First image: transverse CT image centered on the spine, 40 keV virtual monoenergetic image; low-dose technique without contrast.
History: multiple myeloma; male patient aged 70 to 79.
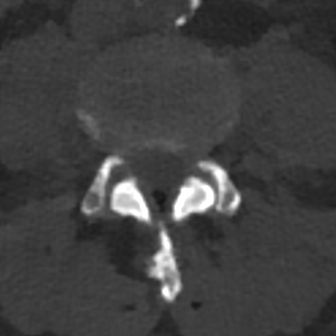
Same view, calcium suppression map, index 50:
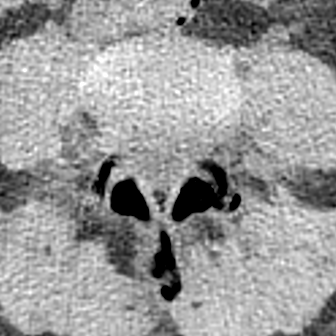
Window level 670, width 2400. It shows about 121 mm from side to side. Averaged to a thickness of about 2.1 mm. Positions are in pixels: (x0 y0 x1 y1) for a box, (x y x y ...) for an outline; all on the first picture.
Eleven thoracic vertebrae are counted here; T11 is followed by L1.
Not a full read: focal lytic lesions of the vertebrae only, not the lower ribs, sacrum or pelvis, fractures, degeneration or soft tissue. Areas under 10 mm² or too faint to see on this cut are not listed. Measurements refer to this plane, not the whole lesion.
The slice lies in the lumbar spine.
Recorded lesions:
No lytic lesion was outlined on this cut.